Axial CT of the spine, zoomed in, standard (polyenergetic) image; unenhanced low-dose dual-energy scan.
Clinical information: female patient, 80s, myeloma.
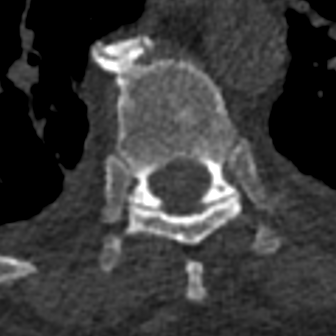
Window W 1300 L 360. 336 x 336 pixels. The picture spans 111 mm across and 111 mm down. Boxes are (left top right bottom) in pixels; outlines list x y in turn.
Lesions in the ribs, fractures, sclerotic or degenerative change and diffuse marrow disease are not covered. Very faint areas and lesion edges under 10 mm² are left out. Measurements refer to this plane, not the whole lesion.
Region: thoracic spine.
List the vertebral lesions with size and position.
No focal lytic lesion is marked on this image.